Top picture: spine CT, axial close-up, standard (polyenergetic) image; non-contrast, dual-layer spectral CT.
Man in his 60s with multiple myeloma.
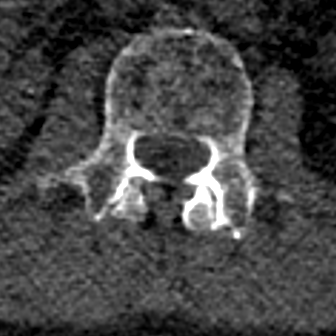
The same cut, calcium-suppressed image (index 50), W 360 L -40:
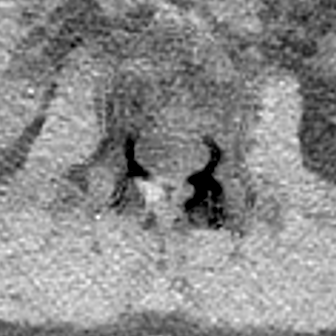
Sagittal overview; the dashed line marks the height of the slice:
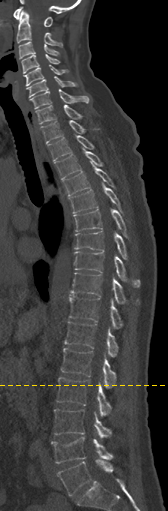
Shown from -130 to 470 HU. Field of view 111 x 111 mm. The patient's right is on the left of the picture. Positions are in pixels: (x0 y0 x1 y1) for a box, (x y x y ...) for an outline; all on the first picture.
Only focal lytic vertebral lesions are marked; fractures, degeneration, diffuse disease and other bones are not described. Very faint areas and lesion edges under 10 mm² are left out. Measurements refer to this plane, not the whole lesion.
The slice cuts parts of L1 and L2.
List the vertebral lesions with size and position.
11 by 7 mm osteolytic lesion, at (128 59 152 86).
6 by 4 mm osteolytic lesion, in 3 parts (size of the first), (217 56 233 69), (203 79 219 88) and (222 81 233 91).